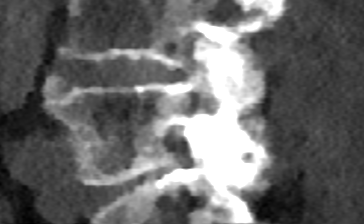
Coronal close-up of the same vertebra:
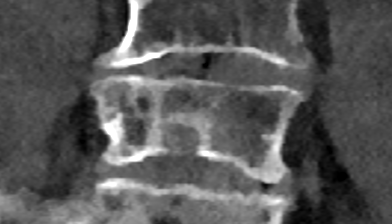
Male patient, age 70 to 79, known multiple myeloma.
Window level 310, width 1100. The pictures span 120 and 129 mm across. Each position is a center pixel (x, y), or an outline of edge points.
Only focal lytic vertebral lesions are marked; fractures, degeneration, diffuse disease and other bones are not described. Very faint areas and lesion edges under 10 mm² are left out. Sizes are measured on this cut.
Spine CT, one level in sagittal and coronal reformats, monoenergetic 40 keV image; non-contrast, dual-layer spectral CT.
The pictures show the lumbar spine.
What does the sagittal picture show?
Focal lytic lesion, 15 x 9 mm, seen as 2 separate areas, of which the first was measured, outline (117, 98) (133, 99) (135, 106) (128, 113) (127, 122) (109, 119) (99, 130) (93, 114) (106, 102) (112, 103) and center (127, 140).
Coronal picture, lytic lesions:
- Focal lytic lesion, partly visible, outline (151, 0) (189, 0) (189, 2) (175, 6) (172, 14) (178, 22) (172, 28) (171, 40) (147, 39) (135, 46) (137, 34) (143, 30) (140, 11).
- Focal lytic lesion, 9 x 7 mm, seen as 2 separate areas, of which the first was measured, outline (132, 118) (142, 121) (145, 138) (141, 144) (131, 144) (126, 140) (128, 130) (125, 123) and center (142, 104).
- Focal lytic lesion, 13 x 9 mm, seen as 2 separate areas, of which the first was measured, outline (252, 96) (264, 97) (271, 101) (271, 105) (281, 108) (272, 129) (250, 120) (247, 116) (247, 103) and center (255, 139).